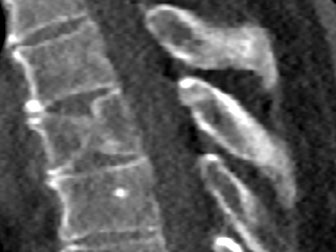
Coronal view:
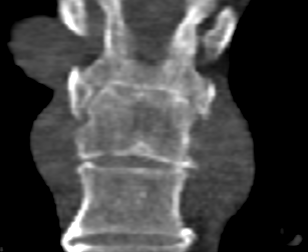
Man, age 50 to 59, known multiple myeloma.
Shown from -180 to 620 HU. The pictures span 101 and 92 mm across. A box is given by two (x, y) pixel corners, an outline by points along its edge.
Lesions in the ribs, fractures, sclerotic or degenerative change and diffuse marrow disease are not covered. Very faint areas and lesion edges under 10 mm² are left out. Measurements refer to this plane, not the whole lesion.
Sagittal and coronal CT close-ups of one vertebra, conventional reconstruction; low-dose, no contrast.
The pictures show the thoracic spine.
The pictures are centered on T5. Neighbors in view: T3, T4, T6 and T7.
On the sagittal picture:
Focal osteolytic lesion, 8 mm, at (55, 134)-(79, 158).
Focal osteolytic lesion, 10 mm, at (103, 100)-(125, 133).
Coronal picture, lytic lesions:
- Focal osteolytic lesion, 15 mm, outline (138, 102) (157, 108) (160, 115) (168, 115) (171, 118) (175, 130) (171, 138) (163, 135) (164, 129) (159, 122) (146, 132) (127, 129) (134, 119) (133, 106).
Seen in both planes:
Sagittal (103, 100)-(125, 133) matches coronal (127, 102)-(175, 138); AP 7 mm, transverse 14 mm, craniocaudal 11 mm.